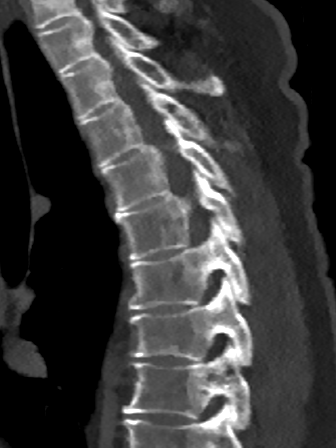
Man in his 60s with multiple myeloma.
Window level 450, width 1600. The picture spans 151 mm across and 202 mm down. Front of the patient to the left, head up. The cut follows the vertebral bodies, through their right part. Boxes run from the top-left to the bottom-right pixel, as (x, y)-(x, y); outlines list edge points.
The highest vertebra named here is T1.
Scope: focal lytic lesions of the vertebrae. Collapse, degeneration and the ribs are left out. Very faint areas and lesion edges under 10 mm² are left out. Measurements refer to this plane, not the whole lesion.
Spine CT, sagittal reformat, virtual monoenergetic reconstruction at 40 keV; low-dose, no contrast.
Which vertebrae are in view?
Levels shown: T1 to T10.
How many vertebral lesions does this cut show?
Two osteolytic lesions.
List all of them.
- 9 x 4 mm osteolytic lesion, at (172, 264)-(182, 282).
- Partly shown osteolytic lesion, at (171, 433)-(192, 447).